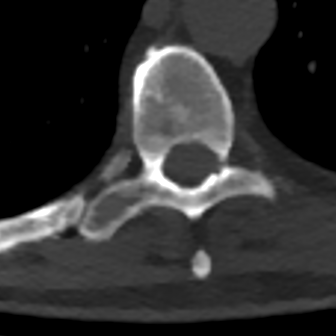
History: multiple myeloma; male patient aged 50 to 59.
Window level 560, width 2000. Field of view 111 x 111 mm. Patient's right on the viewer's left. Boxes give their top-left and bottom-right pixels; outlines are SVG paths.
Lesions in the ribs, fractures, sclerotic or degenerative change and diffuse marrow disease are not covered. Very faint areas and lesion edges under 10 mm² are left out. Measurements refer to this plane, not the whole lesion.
Transverse CT image centered on the spine, monoenergetic 40 keV image; non-contrast, dual-layer spectral CT.
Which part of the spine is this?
Thoracic spine.
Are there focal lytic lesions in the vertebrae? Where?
No lytic lesion is recorded on this cut.